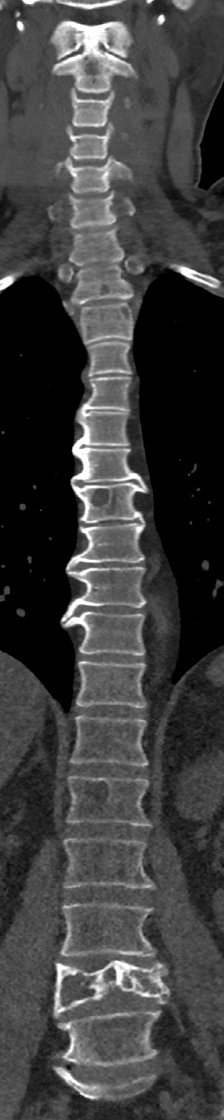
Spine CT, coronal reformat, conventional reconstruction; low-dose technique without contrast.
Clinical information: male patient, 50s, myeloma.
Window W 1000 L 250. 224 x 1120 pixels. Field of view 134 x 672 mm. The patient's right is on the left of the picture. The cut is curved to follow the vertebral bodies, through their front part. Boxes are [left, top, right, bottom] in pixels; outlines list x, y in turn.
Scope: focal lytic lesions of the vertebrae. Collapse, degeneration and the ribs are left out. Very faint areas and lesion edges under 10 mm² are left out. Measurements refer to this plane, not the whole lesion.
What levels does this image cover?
The image shows C1 to L5.
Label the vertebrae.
C1: [53, 21, 128, 57]; C2: [53, 39, 134, 92]; C3: [70, 90, 113, 126]; C4: [66, 126, 113, 158]; C5: [55, 158, 131, 193]; C6: [48, 193, 135, 228]; C7: [69, 229, 123, 265]; T1: [71, 265, 131, 303]; T2: [80, 303, 133, 343]; T3: [88, 342, 130, 375]; T4: [82, 377, 130, 410]; T5: [74, 412, 128, 447]; T6: [72, 448, 141, 481]; T7: [74, 484, 146, 522]; T8: [68, 524, 144, 566]; T9: [64, 567, 145, 617]; T10: [65, 612, 144, 654]; T11: [77, 661, 146, 707]; T12: [70, 715, 148, 766]; L1: [66, 776, 150, 825]; L2: [64, 838, 152, 888]; L3: [61, 903, 154, 955]; L4: [54, 960, 169, 1014]; L5: [59, 1011, 159, 1065]
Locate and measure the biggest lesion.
Focal lytic lesion, 22 x 15 mm, seen as 2 separate areas, of which the first was measured, [62, 974, 94, 1000] and [106, 969, 115, 979].
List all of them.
Focal lytic lesion, 8 x 6 mm, at [87, 62, 97, 74].
Focal lytic lesion, 6 x 5 mm, at [100, 285, 108, 294].
Focal lytic lesion, 6 x 4 mm, at [121, 308, 128, 316].
Focal lytic lesion, 13 x 10 mm, seen as 2 separate areas, of which the first was measured, [92, 489, 109, 507] and [107, 495, 116, 514].
Focal lytic lesion, 18 x 14 mm, at [85, 781, 107, 807].
Focal lytic lesion, 8 x 6 mm, at [116, 864, 126, 876].
Focal lytic lesion, 5 x 3 mm, at [136, 874, 141, 882].
Focal lytic lesion, 22 x 15 mm, seen as 2 separate areas, of which the first was measured, [62, 974, 94, 1000] and [106, 969, 115, 979].